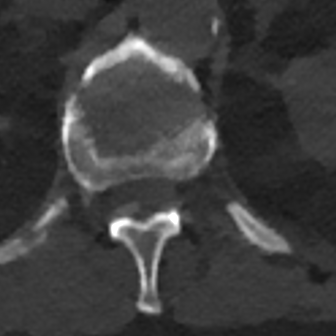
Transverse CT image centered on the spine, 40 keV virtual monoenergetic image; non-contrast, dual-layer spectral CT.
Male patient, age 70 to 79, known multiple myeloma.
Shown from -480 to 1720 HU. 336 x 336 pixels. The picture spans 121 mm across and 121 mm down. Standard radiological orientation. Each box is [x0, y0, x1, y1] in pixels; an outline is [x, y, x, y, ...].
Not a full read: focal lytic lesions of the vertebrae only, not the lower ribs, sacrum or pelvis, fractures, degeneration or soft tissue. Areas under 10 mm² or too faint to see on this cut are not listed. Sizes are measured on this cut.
Thoracic spine.
This is T12.
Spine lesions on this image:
No lytic lesion was outlined on this cut.